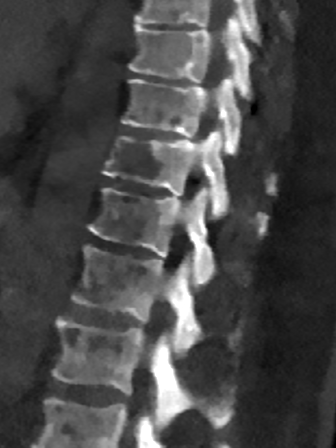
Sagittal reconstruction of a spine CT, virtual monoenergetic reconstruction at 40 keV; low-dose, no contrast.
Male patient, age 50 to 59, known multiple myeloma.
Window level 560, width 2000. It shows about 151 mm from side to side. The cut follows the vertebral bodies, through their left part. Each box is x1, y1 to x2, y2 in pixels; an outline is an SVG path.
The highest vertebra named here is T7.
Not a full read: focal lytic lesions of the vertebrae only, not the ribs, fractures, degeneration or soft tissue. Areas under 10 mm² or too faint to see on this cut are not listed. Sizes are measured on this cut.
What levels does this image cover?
Vertebrae in view: T7 to L2.
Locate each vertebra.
T7: x1=136 y1=0 x2=259 y2=42; T8: x1=128 y1=18 x2=251 y2=96; T9: x1=121 y1=79 x2=276 y2=193; T10: x1=101 y1=133 x2=267 y2=234; T11: x1=88 y1=188 x2=215 y2=284; T12: x1=71 y1=247 x2=240 y2=354; L1: x1=52 y1=318 x2=232 y2=425; L2: x1=32 y1=398 x2=228 y2=447
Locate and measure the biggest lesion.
Focal lytic lesion, 22 by 16 mm, outline M125 143L148 144L151 154L163 165L159 174L149 179L145 176L117 171L114 166L116 164L115 155Z.
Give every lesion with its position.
- Focal lytic lesion, 6 by 3 mm, at x1=171 y1=116 x2=179 y2=126.
- Focal lytic lesion, 22 by 16 mm, outline M125 143L148 144L151 154L163 165L159 174L149 179L145 176L117 171L114 166L116 164L115 155Z.
- Focal lytic lesion, 6 by 4 mm, at x1=137 y1=264 x2=145 y2=276.
- Focal lytic lesion, 9 by 7 mm, at x1=64 y1=328 x2=79 y2=346.
- Focal lytic lesion, 10 by 7 mm, seen as 2 separate areas, of which the first was measured, x1=88 y1=335 x2=107 y2=351 and x1=113 y1=344 x2=122 y2=352.
- Focal lytic lesion, 8 by 5 mm, at x1=62 y1=423 x2=76 y2=437.